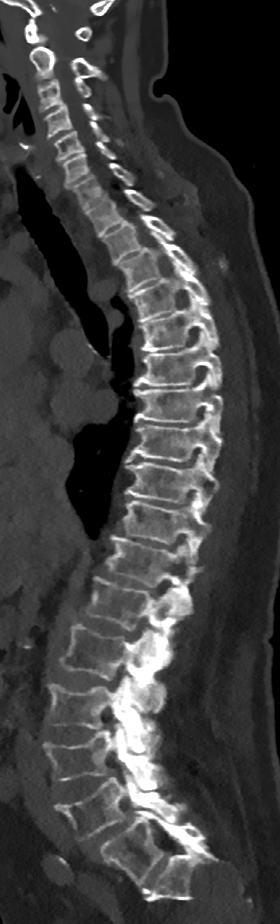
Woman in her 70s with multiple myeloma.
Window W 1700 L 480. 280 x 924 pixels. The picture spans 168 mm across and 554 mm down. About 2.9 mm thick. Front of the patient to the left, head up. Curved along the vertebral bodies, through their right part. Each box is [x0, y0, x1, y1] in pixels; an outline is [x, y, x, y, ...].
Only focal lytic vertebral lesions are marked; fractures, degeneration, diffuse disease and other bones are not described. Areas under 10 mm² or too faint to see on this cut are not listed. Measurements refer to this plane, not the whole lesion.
Sagittal CT reformat of the spine, virtual monoenergetic reconstruction at 40 keV; low-dose technique without contrast.
The image shows C1 to L5.
Vertebrae:
C1: [25, 19, 91, 42]
C2: [30, 48, 106, 79]
C3: [38, 78, 91, 111]
C4: [46, 104, 98, 137]
C5: [55, 122, 120, 161]
C6: [63, 141, 115, 187]
C7: [70, 163, 135, 209]
T1: [85, 189, 152, 236]
T2: [103, 215, 174, 264]
T3: [119, 234, 225, 291]
T4: [129, 263, 209, 321]
T5: [141, 297, 218, 350]
T6: [135, 332, 222, 387]
T7: [133, 373, 222, 431]
T8: [128, 413, 222, 469]
T9: [126, 455, 217, 512]
T10: [125, 498, 210, 561]
T11: [107, 537, 201, 608]
T12: [87, 577, 191, 634]
L1: [60, 625, 170, 712]
L2: [47, 677, 157, 752]
L3: [43, 725, 164, 789]
L4: [55, 775, 185, 840]
L5: [100, 811, 202, 883]
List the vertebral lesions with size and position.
9 mm osteolytic lesion, at [60, 140, 70, 151].
6 mm osteolytic lesion, at [154, 291, 160, 300].
7 mm osteolytic lesion, at [176, 316, 183, 326].
5 mm osteolytic lesion, at [178, 356, 184, 361].
11 mm osteolytic lesion, at [157, 393, 173, 406].
11 mm osteolytic lesion, in 2 parts (size of the first), [147, 473, 160, 486] and [163, 475, 175, 483].
9 mm osteolytic lesion, at [135, 507, 144, 520].
12 mm osteolytic lesion, at [166, 562, 185, 574].
10 mm osteolytic lesion, at [75, 646, 82, 662].
14 mm osteolytic lesion, at [72, 806, 85, 828].
8 mm osteolytic lesion, at [90, 798, 102, 806].
15 mm osteolytic lesion, at [128, 846, 148, 863].